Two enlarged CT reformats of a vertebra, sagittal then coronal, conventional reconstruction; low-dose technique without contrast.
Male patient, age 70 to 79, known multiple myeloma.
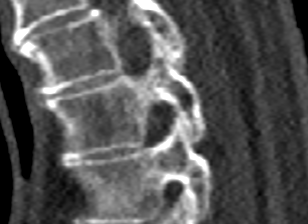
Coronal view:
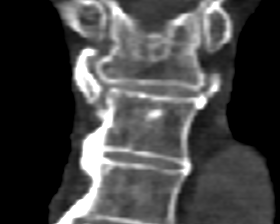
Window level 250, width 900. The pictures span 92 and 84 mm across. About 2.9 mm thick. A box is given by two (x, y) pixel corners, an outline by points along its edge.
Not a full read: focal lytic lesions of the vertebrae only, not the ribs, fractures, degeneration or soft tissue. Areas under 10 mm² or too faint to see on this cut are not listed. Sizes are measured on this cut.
Thoracic spine.
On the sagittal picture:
13 by 5 mm lytic lesion, outline (95, 100) (101, 102) (110, 117) (112, 131) (107, 140) (99, 138) (100, 134) (95, 129) (95, 113) (89, 106) (89, 103); about 30 HU inside.
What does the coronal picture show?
- 12 by 5 mm lytic lesion, outline (166, 110) (172, 110) (180, 121) (177, 126) (180, 145) (177, 148) (170, 148) (172, 144) (164, 138); about 30 HU inside.
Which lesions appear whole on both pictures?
Sagittal (89, 100)-(112, 140) matches coronal (163, 110)-(180, 148); AP 7 mm, transverse 5 mm, craniocaudal 12 mm.